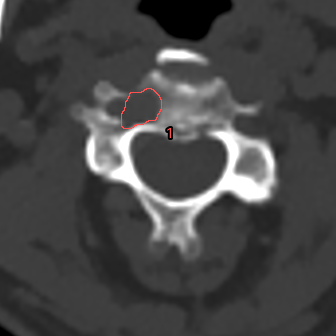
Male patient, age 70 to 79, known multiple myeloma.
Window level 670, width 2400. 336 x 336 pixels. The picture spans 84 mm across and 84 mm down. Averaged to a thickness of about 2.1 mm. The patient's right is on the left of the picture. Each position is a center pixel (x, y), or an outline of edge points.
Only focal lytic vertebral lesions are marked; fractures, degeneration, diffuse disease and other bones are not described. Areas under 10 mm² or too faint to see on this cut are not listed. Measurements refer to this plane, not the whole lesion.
Axial CT slice, enlarged on the vertebra, virtual monoenergetic reconstruction at 40 keV; low-dose, no contrast.
The slice lies in the cervical spine.
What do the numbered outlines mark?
1. Focal osteolytic lesion, 12 mm, outline (147, 89) (152, 90) (160, 100) (155, 118) (124, 127) (122, 114) (130, 94).